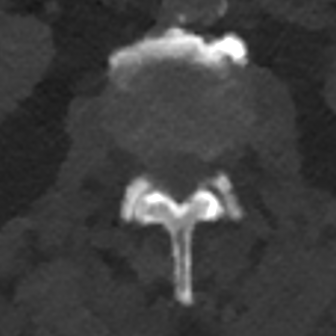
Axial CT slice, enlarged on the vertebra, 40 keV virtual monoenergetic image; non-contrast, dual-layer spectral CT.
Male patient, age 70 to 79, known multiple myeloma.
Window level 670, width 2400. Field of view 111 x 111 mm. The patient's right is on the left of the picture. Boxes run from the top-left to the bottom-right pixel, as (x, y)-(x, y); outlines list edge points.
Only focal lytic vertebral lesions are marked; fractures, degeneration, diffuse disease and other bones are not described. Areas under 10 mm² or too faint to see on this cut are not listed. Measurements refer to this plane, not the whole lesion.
The slice lies in the lumbar spine.
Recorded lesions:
No lytic lesion is recorded on this cut.